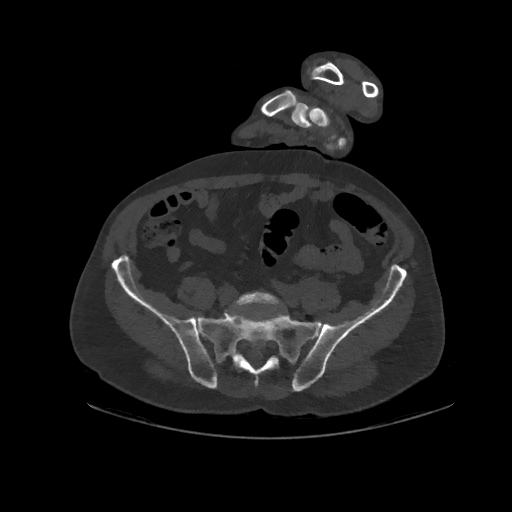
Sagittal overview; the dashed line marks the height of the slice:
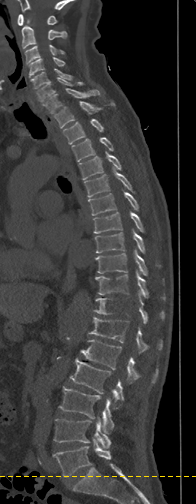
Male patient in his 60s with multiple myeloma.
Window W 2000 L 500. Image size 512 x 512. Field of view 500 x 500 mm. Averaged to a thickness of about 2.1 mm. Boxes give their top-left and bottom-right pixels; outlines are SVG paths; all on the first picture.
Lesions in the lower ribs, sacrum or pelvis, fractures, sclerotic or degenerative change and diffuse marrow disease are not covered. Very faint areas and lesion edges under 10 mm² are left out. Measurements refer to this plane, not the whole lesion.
Top picture: transverse CT image of the body, virtual monoenergetic reconstruction at 40 keV; low-dose technique without contrast.
The slice passes through L5.
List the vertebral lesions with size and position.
No lytic lesion was outlined on this cut.